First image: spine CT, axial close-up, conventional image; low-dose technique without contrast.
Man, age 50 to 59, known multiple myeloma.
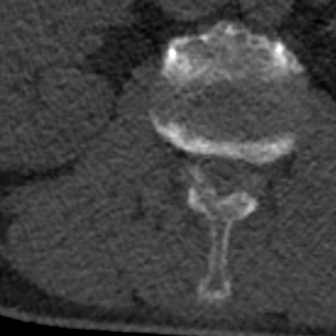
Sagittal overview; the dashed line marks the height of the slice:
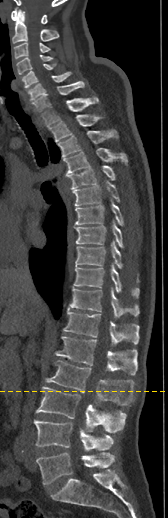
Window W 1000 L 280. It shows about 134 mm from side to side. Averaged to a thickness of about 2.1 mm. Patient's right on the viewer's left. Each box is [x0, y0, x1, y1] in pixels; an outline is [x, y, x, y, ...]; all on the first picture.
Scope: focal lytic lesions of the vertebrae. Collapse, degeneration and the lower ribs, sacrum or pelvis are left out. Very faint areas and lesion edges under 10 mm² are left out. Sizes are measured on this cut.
Levels in the slice: L2 and L3.
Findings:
Osteolytic lesion, 0.8 x 0.5 cm, at [208, 271, 221, 290].